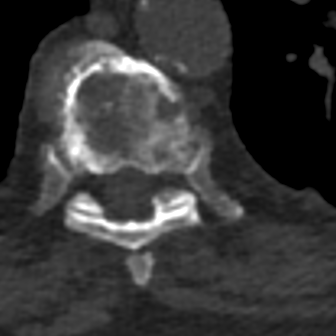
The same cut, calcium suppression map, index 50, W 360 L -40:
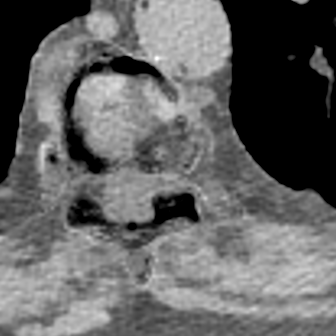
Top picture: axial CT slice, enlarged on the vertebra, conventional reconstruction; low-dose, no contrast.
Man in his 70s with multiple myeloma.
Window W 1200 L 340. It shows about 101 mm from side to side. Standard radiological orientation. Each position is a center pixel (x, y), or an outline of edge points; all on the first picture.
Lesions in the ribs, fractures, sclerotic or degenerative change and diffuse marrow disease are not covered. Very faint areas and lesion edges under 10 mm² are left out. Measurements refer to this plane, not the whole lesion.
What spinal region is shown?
The slice lies in the thoracic spine.
The slice cuts parts of T7, T8 and T9.
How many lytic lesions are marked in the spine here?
Two lytic lesions.
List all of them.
- 24 mm lytic lesion, at center (102, 113).
- 8 mm lytic lesion, at center (169, 108).